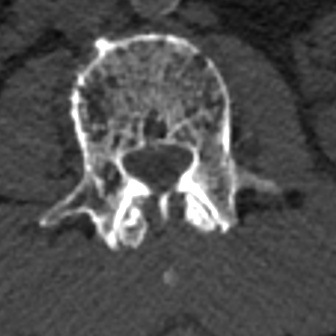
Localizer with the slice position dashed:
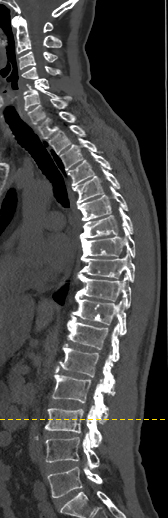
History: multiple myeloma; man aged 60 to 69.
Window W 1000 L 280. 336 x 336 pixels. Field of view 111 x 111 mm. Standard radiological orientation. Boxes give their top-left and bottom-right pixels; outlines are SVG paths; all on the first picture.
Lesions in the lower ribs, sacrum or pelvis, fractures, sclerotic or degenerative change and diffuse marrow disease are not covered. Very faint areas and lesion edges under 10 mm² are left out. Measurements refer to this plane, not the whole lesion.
Top picture: spine CT, axial close-up, conventional image; low-dose, no contrast.
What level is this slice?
Levels in the slice: L2 and L3.
The vertebra's cross-section is at x1=40 y1=32 x2=277 y2=247.
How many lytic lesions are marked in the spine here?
Five focal lytic lesions.
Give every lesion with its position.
1.0 x 0.6 cm focal lytic lesion, at x1=72 y1=189 x2=103 y2=208.
1.7 x 0.9 cm focal lytic lesion, in 2 parts (size of the first), outline M94 74L98 75V80L104 90L101 107L106 112L112 110L105 123L87 121V101L81 95V90L93 80Z and x1=93 y1=130 x2=106 y2=140.
0.9 x 0.5 cm focal lytic lesion, at x1=105 y1=165 x2=119 y2=191.
1.0 x 0.8 cm focal lytic lesion, at x1=143 y1=110 x2=166 y2=138.
0.7 x 0.4 cm focal lytic lesion, at x1=189 y1=54 x2=204 y2=71.